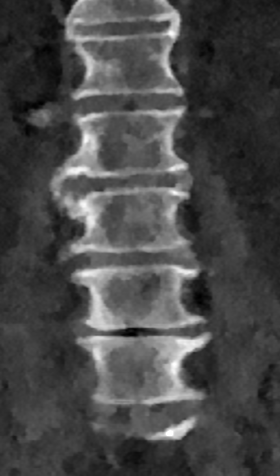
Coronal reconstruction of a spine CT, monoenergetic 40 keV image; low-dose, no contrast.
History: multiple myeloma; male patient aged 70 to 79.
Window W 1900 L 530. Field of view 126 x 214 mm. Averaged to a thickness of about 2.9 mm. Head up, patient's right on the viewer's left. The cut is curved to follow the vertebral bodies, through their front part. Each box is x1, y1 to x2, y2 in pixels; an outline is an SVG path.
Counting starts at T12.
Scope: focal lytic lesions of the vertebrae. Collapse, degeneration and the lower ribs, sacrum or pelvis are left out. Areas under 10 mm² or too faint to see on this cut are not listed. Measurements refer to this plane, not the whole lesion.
Levels shown: T12 to L5.
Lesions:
1.4 x 0.9 cm lytic lesion, at x1=99 y1=143 x2=122 y2=169. 1.2 x 0.7 cm lytic lesion, at x1=102 y1=203 x2=124 y2=218. 0.9 x 0.7 cm lytic lesion, at x1=141 y1=273 x2=159 y2=289.
Summary: three lytic lesions.